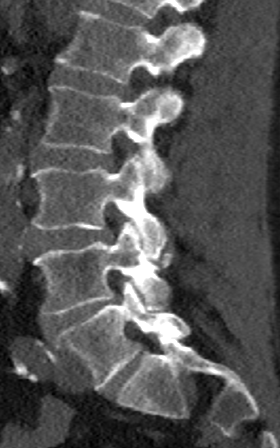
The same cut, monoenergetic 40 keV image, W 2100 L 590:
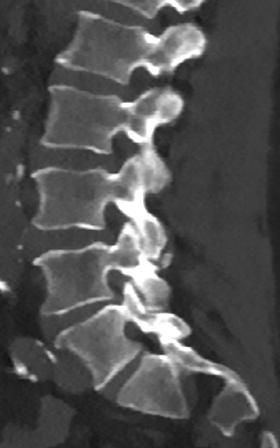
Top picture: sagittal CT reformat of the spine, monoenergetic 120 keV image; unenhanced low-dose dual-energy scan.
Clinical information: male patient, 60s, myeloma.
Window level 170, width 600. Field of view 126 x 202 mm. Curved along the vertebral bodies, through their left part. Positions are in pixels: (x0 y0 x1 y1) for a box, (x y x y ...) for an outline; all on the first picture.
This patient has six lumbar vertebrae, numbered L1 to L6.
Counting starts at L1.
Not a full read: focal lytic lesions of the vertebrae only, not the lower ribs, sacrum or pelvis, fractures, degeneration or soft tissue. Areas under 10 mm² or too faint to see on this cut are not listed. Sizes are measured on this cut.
Vertebrae in view: L1 to L6.
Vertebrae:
L1: (110 0 203 17)
L2: (56 11 203 83)
L3: (40 86 182 191)
L4: (31 155 165 259)
L5: (33 222 170 314)
L6: (71 282 189 388)
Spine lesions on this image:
No lytic lesion was outlined on this cut.